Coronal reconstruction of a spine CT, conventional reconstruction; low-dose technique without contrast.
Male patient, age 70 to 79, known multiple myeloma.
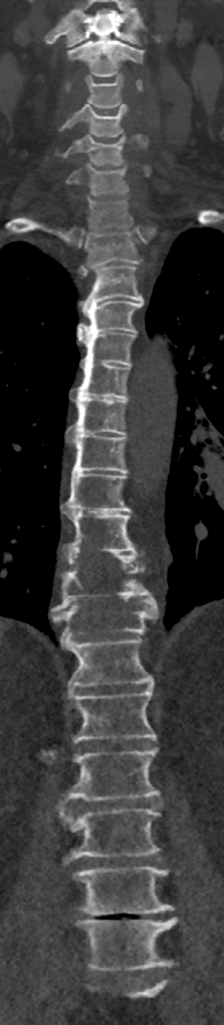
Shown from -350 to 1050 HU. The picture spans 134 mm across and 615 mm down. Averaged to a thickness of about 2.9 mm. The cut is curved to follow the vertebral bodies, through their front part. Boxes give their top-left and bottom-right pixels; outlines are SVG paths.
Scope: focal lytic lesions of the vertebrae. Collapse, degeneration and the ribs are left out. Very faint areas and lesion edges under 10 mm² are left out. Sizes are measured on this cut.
Levels shown: C1 to L5.
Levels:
C1: x1=44 y1=8 x2=143 y2=46
C2: x1=68 y1=23 x2=144 y2=76
C3: x1=66 y1=73 x2=141 y2=107
C4: x1=60 y1=103 x2=127 y2=136
C5: x1=61 y1=134 x2=148 y2=165
C6: x1=66 y1=164 x2=151 y2=195
C7: x1=87 y1=198 x2=132 y2=229
T1: x1=85 y1=231 x2=141 y2=268
T2: x1=82 y1=266 x2=143 y2=308
T3: x1=84 y1=301 x2=141 y2=333
T4: x1=84 y1=333 x2=135 y2=364
T5: x1=77 y1=364 x2=129 y2=397
T6: x1=68 y1=398 x2=127 y2=434
T7: x1=69 y1=434 x2=127 y2=473
T8: x1=64 y1=474 x2=130 y2=511
T9: x1=65 y1=511 x2=136 y2=556
T10: x1=61 y1=556 x2=147 y2=600
T11: x1=52 y1=590 x2=158 y2=643
T12: x1=63 y1=640 x2=153 y2=689
L1: x1=69 y1=685 x2=156 y2=741
L2: x1=62 y1=750 x2=159 y2=802
L3: x1=59 y1=809 x2=159 y2=859
L4: x1=72 y1=867 x2=173 y2=914
L5: x1=76 y1=918 x2=177 y2=970
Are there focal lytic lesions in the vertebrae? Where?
Lytic lesion, 9 x 7 mm, at x1=87 y1=417 x2=101 y2=428. Lytic lesion, 20 x 18 mm, outline M85 477L101 478L106 481L105 489L107 502L91 506L79 499V487Z; mean about 40 HU. Lytic lesion, 21 x 18 mm, at x1=81 y1=517 x2=110 y2=548; mean about 20 HU. 36 x 21 mm lytic lesion, seen as 2 separate areas, of which the first was measured, outline M79 560H104L106 562L112 560L113 563L118 564V574L125 575L120 583V590L99 594L69 593L68 587L72 582L80 589L83 588L78 576Z and outline M85 596H87L90 599L92 598H97H95L93 600L94 601H97L98 600L100 601L102 598L110 597L111 596H117L125 602H128L131 598H141H139L133 602L135 608L132 610H128L122 608L120 610L110 611L109 609H107L104 613H101L98 610L93 609L90 611H87L86 610L82 612L80 614L81 618L83 620H86L88 617L91 616V619L93 624V625L89 626L87 630L83 631L81 628L78 629L72 628L71 627V622L73 616L76 614L82 607L80 604L81 600H83L86 602L89 600L87 598H83V597Z; mean about 10 HU. 6 x 2 mm lytic lesion, at x1=122 y1=650 x2=128 y2=657. Lytic lesion, 15 x 8 mm, at x1=92 y1=775 x2=109 y2=795; mean about 30 HU. Lytic lesion, 13 x 8 mm, at x1=94 y1=820 x2=112 y2=832; mean about -10 HU. Lytic lesion, 5 x 3 mm, at x1=133 y1=824 x2=138 y2=831. Lytic lesion, 9 x 6 mm, at x1=126 y1=873 x2=138 y2=883.
Summary: nine lytic lesions. Largest: 36 x 21 mm.